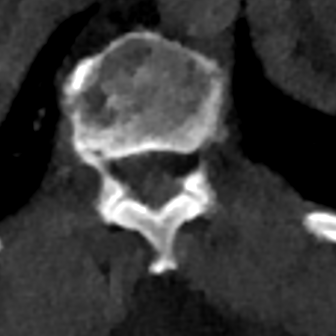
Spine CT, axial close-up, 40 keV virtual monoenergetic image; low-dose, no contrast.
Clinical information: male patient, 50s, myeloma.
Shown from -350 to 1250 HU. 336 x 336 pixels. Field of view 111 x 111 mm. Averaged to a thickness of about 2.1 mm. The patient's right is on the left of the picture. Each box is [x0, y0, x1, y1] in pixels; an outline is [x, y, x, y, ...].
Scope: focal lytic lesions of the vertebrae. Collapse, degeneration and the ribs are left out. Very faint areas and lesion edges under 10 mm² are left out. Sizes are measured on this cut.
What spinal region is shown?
The slice lies in the thoracic spine.
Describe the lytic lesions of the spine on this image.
- Osteolytic lesion, 14 mm, outline [95, 84, 106, 96, 103, 110, 105, 112, 115, 111, 106, 125, 96, 115, 88, 112, 88, 106, 83, 97, 84, 93].
- Osteolytic lesion, 15 mm, outline [128, 42, 132, 42, 137, 47, 150, 48, 150, 54, 140, 64, 131, 65, 128, 70, 122, 67, 111, 67, 108, 60, 117, 59].